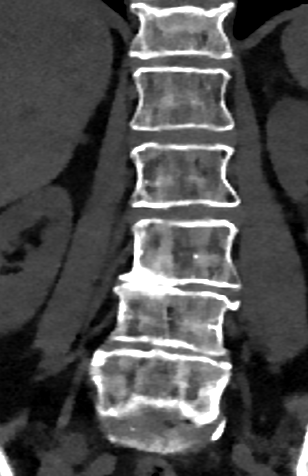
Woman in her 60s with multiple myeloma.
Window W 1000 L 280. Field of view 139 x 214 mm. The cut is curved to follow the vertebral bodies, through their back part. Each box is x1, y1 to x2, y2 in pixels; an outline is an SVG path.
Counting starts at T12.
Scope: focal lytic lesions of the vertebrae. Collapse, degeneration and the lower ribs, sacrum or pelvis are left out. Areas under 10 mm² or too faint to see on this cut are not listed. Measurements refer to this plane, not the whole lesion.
Coronal reconstruction of a spine CT, monoenergetic 40 keV image; low-dose technique without contrast.
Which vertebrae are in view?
The image shows T12 to L5.
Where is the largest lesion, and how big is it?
2.4 x 1.1 cm osteolytic lesion, outline M172 226L187 228L190 236L189 246L194 247L191 267L184 270L187 275L182 278H178L175 275L180 264L173 262L171 250L175 236L172 234Z.
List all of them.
- 1.1 x 0.7 cm osteolytic lesion, at x1=143 y1=82 x2=159 y2=104.
- 0.9 x 0.4 cm osteolytic lesion, at x1=212 y1=87 x2=220 y2=106.
- 0.4 x 0.3 cm osteolytic lesion, at x1=213 y1=118 x2=222 y2=124.
- 1.4 x 1.0 cm osteolytic lesion, outline M144 157L148 159H162L166 164L158 165L155 168V180L153 182L148 180L141 182L143 178V168L145 166Z.
- 0.5 x 0.4 cm osteolytic lesion, at x1=145 y1=186 x2=154 y2=195.
- 0.6 x 0.4 cm osteolytic lesion, at x1=150 y1=235 x2=159 y2=247.
- 2.4 x 1.1 cm osteolytic lesion, outline M172 226L187 228L190 236L189 246L194 247L191 267L184 270L187 275L182 278H178L175 275L180 264L173 262L171 250L175 236L172 234Z.
- 0.9 x 0.6 cm osteolytic lesion, at x1=208 y1=264 x2=222 y2=278.
- 1.3 x 1.0 cm osteolytic lesion, in 3 parts (size of the first), outline M170 304L174 306L178 305L180 307L179 311L181 316L185 317L176 330H170L169 325L165 322H157L166 321L169 318L167 316V307Z, x1=128 y1=299 x2=144 y2=311 and x1=127 y1=327 x2=138 y2=335.
- 0.8 x 0.4 cm osteolytic lesion, at x1=126 y1=372 x2=134 y2=389.
- 1.8 x 0.8 cm osteolytic lesion, outline M187 362H198L202 365L200 371L201 375L197 380L202 384L196 391V399L194 400H186L185 395L189 386L188 376L191 374V367Z.